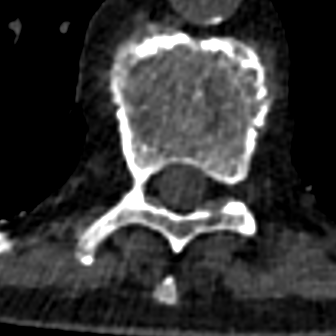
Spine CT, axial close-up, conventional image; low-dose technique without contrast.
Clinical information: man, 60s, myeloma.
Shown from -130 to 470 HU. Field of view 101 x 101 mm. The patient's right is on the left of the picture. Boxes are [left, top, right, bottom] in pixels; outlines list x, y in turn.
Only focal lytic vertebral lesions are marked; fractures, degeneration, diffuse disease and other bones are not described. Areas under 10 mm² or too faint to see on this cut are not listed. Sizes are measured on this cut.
The slice lies in the thoracic spine.
The vertebra's cross-section is at [78, 34, 269, 263].
Recorded lesions:
| Finding | Size | Location |
|---|---|---|
| focal osteolytic lesion | 16 mm, mean about 30 HU | [202, 76, 220, 130] |